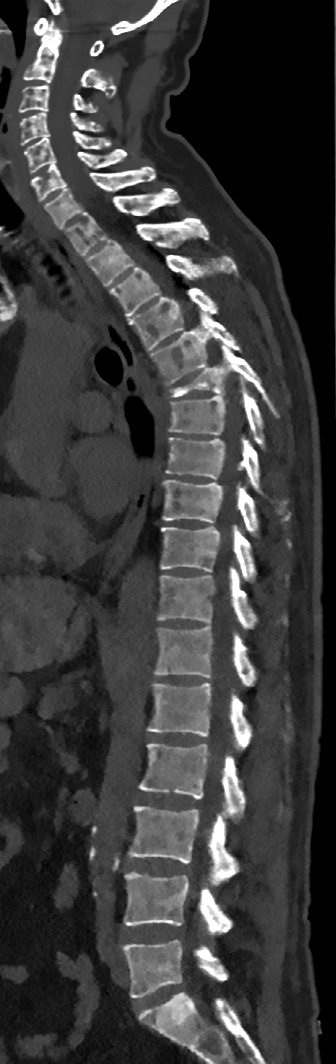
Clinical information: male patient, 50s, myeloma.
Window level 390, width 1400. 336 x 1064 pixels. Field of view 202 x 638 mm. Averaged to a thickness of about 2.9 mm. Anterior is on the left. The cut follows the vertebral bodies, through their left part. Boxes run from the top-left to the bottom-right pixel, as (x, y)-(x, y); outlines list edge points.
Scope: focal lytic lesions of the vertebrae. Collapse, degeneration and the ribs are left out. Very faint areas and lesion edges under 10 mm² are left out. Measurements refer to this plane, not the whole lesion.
Spine CT, sagittal reformat, virtual monoenergetic reconstruction at 40 keV; unenhanced low-dose dual-energy scan.
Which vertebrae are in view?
Vertebrae in view: C1 to L5.
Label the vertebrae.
C1: (34, 18)-(103, 56)
C2: (24, 29)-(114, 97)
C3: (19, 85)-(97, 112)
C4: (19, 113)-(101, 144)
C5: (24, 132)-(110, 172)
C6: (31, 150)-(126, 200)
C7: (44, 167)-(153, 228)
T1: (65, 190)-(178, 254)
T2: (86, 219)-(207, 285)
T3: (111, 255)-(235, 315)
T4: (130, 289)-(215, 350)
T5: (151, 315)-(239, 384)
T6: (172, 346)-(272, 406)
T7: (169, 387)-(264, 447)
T8: (166, 437)-(259, 488)
T9: (163, 480)-(258, 533)
T10: (159, 528)-(256, 580)
T11: (158, 570)-(285, 627)
T12: (155, 627)-(254, 684)
L1: (148, 683)-(251, 748)
L2: (140, 744)-(245, 820)
L3: (129, 806)-(238, 884)
L4: (124, 873)-(231, 934)
L5: (124, 940)-(227, 997)
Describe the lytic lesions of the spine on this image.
5 x 3 mm focal lytic lesion, in 2 parts (size of the first), (26, 89)-(33, 94) and (26, 98)-(30, 106).
4 x 4 mm focal lytic lesion, in 2 parts (size of the first), (24, 132)-(30, 138) and (24, 121)-(30, 129).
6 x 3 mm focal lytic lesion, at (34, 146)-(40, 154).
8 x 3 mm focal lytic lesion, at (44, 149)-(49, 161).
12 x 6 mm focal lytic lesion, at (39, 173)-(52, 190).
6 x 3 mm focal lytic lesion, at (75, 228)-(82, 236).
6 x 5 mm focal lytic lesion, at (80, 216)-(87, 225).
4 x 4 mm focal lytic lesion, at (128, 303)-(134, 309).
5 x 3 mm focal lytic lesion, at (135, 274)-(140, 279).
10 x 6 mm focal lytic lesion, at (146, 324)-(158, 337).
8 x 5 mm focal lytic lesion, at (159, 302)-(168, 313).
14 x 7 mm focal lytic lesion, at (171, 347)-(183, 368).
4 x 3 mm focal lytic lesion, at (184, 341)-(190, 346).
5 x 4 mm focal lytic lesion, at (210, 402)-(216, 409).
7 x 5 mm focal lytic lesion, at (172, 501)-(180, 511).
6 x 4 mm focal lytic lesion, at (174, 489)-(180, 497).
11 x 8 mm focal lytic lesion, at (163, 588)-(175, 604).
6 x 4 mm focal lytic lesion, at (177, 832)-(183, 841).